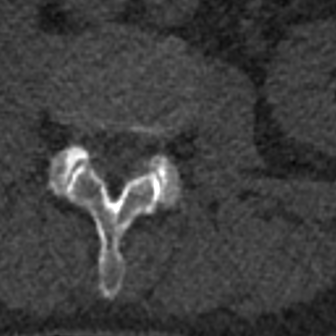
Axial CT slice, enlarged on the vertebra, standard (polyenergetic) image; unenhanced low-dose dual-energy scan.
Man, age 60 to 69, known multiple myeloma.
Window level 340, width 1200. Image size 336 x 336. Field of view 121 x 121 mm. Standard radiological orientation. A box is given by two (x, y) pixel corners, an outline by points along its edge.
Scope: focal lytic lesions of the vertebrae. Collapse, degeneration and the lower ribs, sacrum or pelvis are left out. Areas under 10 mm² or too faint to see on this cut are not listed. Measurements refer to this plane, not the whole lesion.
The slice lies in the lumbar spine.
Lesions:
No lytic lesion was outlined on this cut.